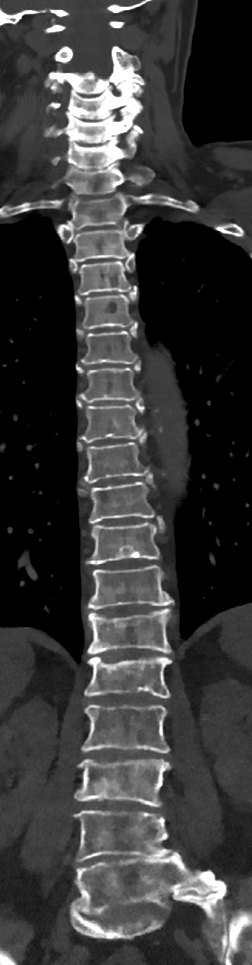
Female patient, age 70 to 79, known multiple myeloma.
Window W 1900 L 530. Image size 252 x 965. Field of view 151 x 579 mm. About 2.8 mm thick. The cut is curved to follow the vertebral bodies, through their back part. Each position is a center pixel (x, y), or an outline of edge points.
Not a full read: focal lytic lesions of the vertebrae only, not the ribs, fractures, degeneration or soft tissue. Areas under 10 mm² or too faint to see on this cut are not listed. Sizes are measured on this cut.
Coronal CT reformat of the spine, 40 keV virtual monoenergetic image; low-dose technique without contrast.
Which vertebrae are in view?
Vertebrae in view: C1 to L5.
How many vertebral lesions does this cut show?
Nine osteolytic lesions.
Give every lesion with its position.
- Osteolytic lesion, 4 x 3 mm, at center (115, 201).
- Osteolytic lesion, 8 x 5 mm, at center (113, 280).
- Osteolytic lesion, 7 x 5 mm, at center (111, 307).
- Osteolytic lesion, 8 x 6 mm, at center (103, 496).
- Osteolytic lesion, 16 x 6 mm, at center (128, 721).
- Osteolytic lesion, 6 x 4 mm, at center (140, 737).
- Osteolytic lesion, 9 x 6 mm, at center (93, 775).
- Osteolytic lesion, 10 x 5 mm, at center (121, 845).
- Osteolytic lesion, 13 x 8 mm, at center (130, 877).